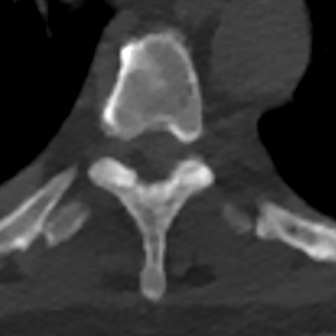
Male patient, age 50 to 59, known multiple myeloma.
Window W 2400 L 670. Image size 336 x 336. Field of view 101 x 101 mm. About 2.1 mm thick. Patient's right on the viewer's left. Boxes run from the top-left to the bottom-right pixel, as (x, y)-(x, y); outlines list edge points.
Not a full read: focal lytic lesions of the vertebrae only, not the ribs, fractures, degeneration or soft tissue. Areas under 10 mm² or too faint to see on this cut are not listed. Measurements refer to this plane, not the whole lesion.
Transverse CT image centered on the spine, 40 keV virtual monoenergetic image; low-dose, no contrast.
Thoracic spine.
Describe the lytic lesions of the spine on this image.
No focal lytic lesion is marked on this image.